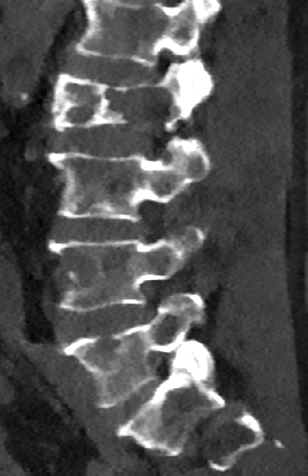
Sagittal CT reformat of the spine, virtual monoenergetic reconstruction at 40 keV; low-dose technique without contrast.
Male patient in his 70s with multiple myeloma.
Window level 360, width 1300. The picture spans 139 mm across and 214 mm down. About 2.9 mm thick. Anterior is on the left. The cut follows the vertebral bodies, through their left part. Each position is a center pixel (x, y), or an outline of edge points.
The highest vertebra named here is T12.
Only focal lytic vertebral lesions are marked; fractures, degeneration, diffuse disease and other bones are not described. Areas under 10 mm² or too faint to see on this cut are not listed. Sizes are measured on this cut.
Vertebrae in view: T12 to L5.
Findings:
Osteolytic lesion, 20 x 16 mm, outline (143, 7) (147, 7) (152, 12) (152, 19) (154, 21) (163, 21) (165, 22) (165, 26) (160, 30) (152, 31) (149, 38) (144, 39) (140, 37) (137, 40) (134, 49) (133, 42) (130, 41) (131, 35) (129, 33) (129, 15) (127, 10) (138, 11). 23 x 18 mm osteolytic lesion, seen as 2 separate areas, of which the first was measured, outline (147, 86) (156, 90) (154, 99) (146, 106) (141, 124) (127, 125) (123, 114) (110, 108) (110, 100) (105, 95) (106, 91) (110, 87) (116, 91) (125, 92) (136, 87) and center (83, 103). 33 x 16 mm osteolytic lesion, outline (74, 159) (105, 159) (127, 164) (132, 161) (135, 164) (135, 171) (141, 174) (143, 180) (139, 181) (138, 175) (134, 174) (131, 182) (133, 187) (130, 191) (110, 193) (106, 188) (108, 183) (106, 173) (95, 174) (88, 181) (80, 181) (81, 177) (77, 168) (72, 165). 20 x 13 mm osteolytic lesion, seen as 2 separate areas, of which the first was measured, center (78, 267) and center (115, 263). Osteolytic lesion, 16 x 11 mm, at center (104, 349).
In all, five osteolytic lesions on this image. Largest: 33 x 16 mm.